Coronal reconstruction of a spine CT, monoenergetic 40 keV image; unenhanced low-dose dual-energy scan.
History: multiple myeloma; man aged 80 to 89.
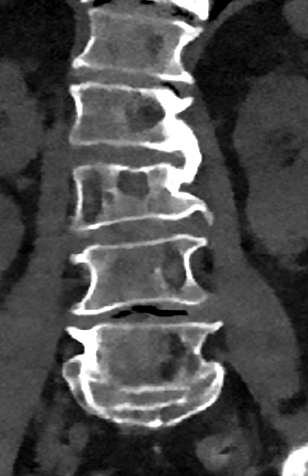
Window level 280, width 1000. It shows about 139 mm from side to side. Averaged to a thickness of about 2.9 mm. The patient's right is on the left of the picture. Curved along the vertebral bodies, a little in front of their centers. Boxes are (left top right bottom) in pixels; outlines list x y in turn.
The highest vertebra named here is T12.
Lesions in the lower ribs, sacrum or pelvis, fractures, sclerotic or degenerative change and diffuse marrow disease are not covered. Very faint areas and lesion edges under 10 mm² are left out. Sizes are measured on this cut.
The image shows T12 to L5.
Vertebrae:
T12: (153 0 207 18)
L1: (74 8 201 81)
L2: (69 83 198 156)
L3: (72 157 204 229)
L4: (73 235 207 313)
L5: (63 322 222 405)
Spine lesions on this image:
9 x 6 mm focal osteolytic lesion, at (147 36 162 54). 18 x 13 mm focal osteolytic lesion, at (126 98 164 131). Focal osteolytic lesion, 22 x 9 mm, at (82 173 102 221). Focal osteolytic lesion, 16 x 12 mm, at (117 171 149 199). Focal osteolytic lesion, 23 x 10 mm, at (163 242 185 292). Focal osteolytic lesion, 8 x 5 mm, at (68 363 81 376). 21 x 9 mm focal osteolytic lesion, seen as 2 separate areas, of which the first was measured, outline (170 333 177 334 179 340 185 347 185 351 180 358 173 362 172 364 175 370 172 377 167 379 161 374 160 368 163 363 173 359 171 347 169 345) and (185 355 199 373).
In all, seven focal osteolytic lesions on this image.